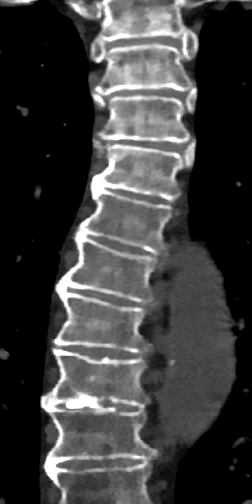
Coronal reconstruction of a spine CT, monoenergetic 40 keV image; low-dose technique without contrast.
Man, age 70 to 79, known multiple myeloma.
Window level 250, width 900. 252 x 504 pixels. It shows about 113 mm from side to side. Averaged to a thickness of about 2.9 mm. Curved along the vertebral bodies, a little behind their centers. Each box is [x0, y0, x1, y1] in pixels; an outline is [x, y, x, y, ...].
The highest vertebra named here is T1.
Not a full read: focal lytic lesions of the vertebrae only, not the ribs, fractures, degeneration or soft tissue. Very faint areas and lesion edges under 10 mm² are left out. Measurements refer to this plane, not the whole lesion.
Vertebrae in view: T1 to T10.
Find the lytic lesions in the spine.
Osteolytic lesion, partly visible, at [155, 0, 174, 6]. Osteolytic lesion, 5 by 3 mm, at [162, 164, 172, 170]. Osteolytic lesion, partly visible, outline [78, 475, 91, 475, 99, 482, 102, 481, 104, 484, 107, 484, 106, 486, 95, 490, 85, 489, 76, 492, 75, 495, 82, 497, 86, 503, 69, 503, 67, 496, 71, 493, 71, 485, 75, 483, 75, 478].
Summary: three osteolytic lesions.